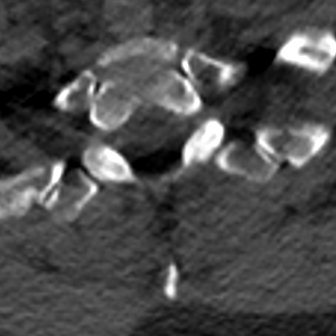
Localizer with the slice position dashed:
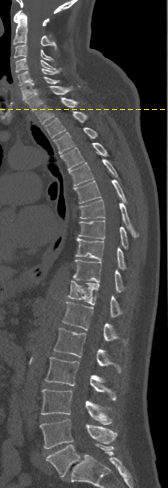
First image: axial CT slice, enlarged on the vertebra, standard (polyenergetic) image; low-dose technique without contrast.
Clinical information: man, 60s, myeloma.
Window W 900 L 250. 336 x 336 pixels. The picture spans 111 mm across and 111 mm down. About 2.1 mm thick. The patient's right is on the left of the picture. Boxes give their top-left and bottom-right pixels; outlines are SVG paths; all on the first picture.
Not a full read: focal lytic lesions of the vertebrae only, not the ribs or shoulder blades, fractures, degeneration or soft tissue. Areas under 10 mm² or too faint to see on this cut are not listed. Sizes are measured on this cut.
Levels in the slice: C7, T1 and T2.
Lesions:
No lytic lesion was outlined on this cut.